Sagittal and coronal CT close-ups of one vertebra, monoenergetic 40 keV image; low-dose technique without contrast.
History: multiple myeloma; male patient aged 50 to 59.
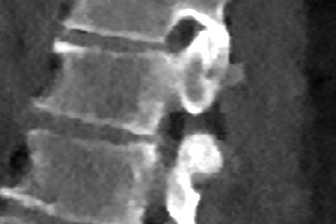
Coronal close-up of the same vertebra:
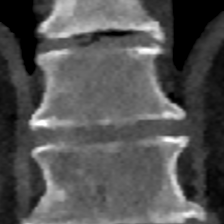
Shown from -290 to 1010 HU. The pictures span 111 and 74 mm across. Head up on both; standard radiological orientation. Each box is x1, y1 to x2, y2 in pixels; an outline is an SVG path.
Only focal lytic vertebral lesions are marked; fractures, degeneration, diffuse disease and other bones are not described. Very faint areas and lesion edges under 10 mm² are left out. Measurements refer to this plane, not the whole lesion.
Region: thoracic and lumbar spine.
The pictures are centered on T12. Neighbors in view: T11 and L1.
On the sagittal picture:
No focal lytic lesion is marked on this image.
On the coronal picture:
No lytic lesion is recorded on this cut.